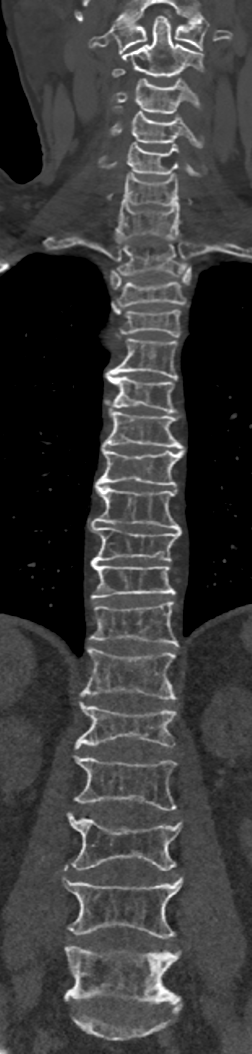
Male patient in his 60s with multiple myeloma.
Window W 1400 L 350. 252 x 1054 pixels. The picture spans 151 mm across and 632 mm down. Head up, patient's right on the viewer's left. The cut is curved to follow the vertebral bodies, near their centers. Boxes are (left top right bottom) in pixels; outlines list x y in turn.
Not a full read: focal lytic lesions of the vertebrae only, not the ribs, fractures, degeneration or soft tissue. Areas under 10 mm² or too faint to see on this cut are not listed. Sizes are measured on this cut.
Coronal reconstruction of a spine CT, standard (polyenergetic) image; low-dose, no contrast.
Vertebrae in view: C1 to L5.
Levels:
C1: (88 12 231 53); C2: (112 15 204 76); C3: (112 78 200 114); C4: (110 107 202 147); C5: (99 143 196 175); C6: (107 172 191 206); C7: (116 200 179 238); T1: (118 239 184 276); T2: (120 282 184 306); T3: (122 310 180 336); T4: (109 338 177 377); T5: (108 376 175 412); T6: (104 411 181 448); T7: (97 451 184 485); T8: (92 487 179 529); T9: (92 525 181 563); T10: (91 564 174 597); T11: (89 602 178 645); T12: (80 648 176 699); L1: (74 703 176 748); L2: (74 757 176 809); L3: (65 814 181 870); L4: (63 878 182 938); L5: (65 946 180 1004)
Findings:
[{"label": "focal lytic lesion", "size": "11 mm", "location": "(135 57 148 68)"},
{"label": "focal lytic lesion", "size": "13 mm", "location": "(153 50 174 68)"},
{"label": "focal lytic lesion", "size": "7 mm", "location": "(141 87 150 95)"},
{"label": "focal lytic lesion", "size": "7 mm", "location": "(168 89 179 99)"},
{"label": "focal lytic lesion", "size": "7 mm", "location": "(164 127 171 138)"},
{"label": "focal lytic lesion", "size": "12 mm", "location": "(161 151 178 169)"},
{"label": "focal lytic lesion", "size": "6 mm", "location": "(167 182 174 191)"},
{"label": "focal lytic lesion", "size": "16 mm", "location": "seen as 2 separate areas, of which the first was measured, (123 208 133 234) and (141 216 150 228)"},
{"label": "focal lytic lesion", "size": "12 mm", "location": "(136 247 154 254)"},
{"label": "focal lytic lesion", "size": "4 mm", "location": "(154 291 160 297)"},
{"label": "focal lytic lesion", "size": "9 mm", "location": "(166 286 178 298)"},
{"label": "focal lytic lesion", "size": "8 mm", "location": "(169 315 175 328)"},
{"label": "focal lytic lesion", "size": "14 mm", "location": "(127 346 140 366)"},
{"label": "focal lytic lesion", "size": "17 mm", "location": "(156 346 170 372)"},
{"label": "focal lytic lesion", "size": "8 mm", "location": "(128 385 134 397)"},
{"label": "focal lytic lesion", "size": "14 mm", "location": "(149 387 166 407)"},
{"label": "focal lytic lesion", "size": "14 mm", "location": "(150 422 168 441)"},
{"label": "focal lytic lesion", "size": "19 mm", "location": "seen as 2 separate areas, of which the first was measured, (109 456 137 478) and (153 458 163 481)"},
{"label": "focal lytic lesion", "size": "17 mm", "location": "seen as 3 separate areas, of which the first was measured, (109 493 132 518), (135 497 147 520) and (152 496 164 523)"},
{"label": "focal lytic lesion", "size": "20 mm", "location": "seen as 3 separate areas, of which the first was measured, (104 530 128 556), (143 537 163 553) and (130 537 140 553)"},
{"label": "focal lytic lesion", "size": "22 mm", "location": "seen as 2 separate areas, of which the first was measured, (128 569 163 589) and (105 570 124 590)"},
{"label": "focal lytic lesion", "size": "14 mm", "location": "seen as 6 separate areas, of which the first was measured, (125 612 138 633), (115 615 122 630), (141 611 151 623), (161 625 169 638), (156 611 166 622) and (149 625 156 636)"},
{"label": "focal lytic lesion", "size": "14 mm", "location": "(98 656 110 677)"},
{"label": "focal lytic lesion", "size": "8 mm", "location": "(157 657 166 667)"},
{"label": "focal lytic lesion", "size": "6 mm", "location": "(96 727 103 736)"},
{"label": "focal lytic lesion", "size": "16 mm", "location": "seen as 2 separate areas, of which the first was measured, (139 715 161 732) and (149 730 156 738)"},
{"label": "focal lytic lesion", "size": "10 mm", "location": "seen as 2 separate areas, of which the first was measured, (91 780 102 794) and (104 774 110 785)"},
{"label": "focal lytic lesion", "size": "25 mm", "location": "seen as 2 separate areas, of which the first was measured, (156 767 170 806) and (146 787 153 799)"},
{"label": "focal lytic lesion", "size": "29 mm", "location": "seen as 2 separate areas, of which the first was measured, outline (92 826 95 826 98 830 96 842 104 834 109 840 109 845 112 846 115 839 118 837 130 835 132 837 132 848 128 853 115 853 104 858 98 858 93 855 91 851 91 848 96 845 94 843 89 844 86 842 89 829) and (137 832 162 862)"},
{"label": "focal lytic lesion", "size": "23 mm", "location": "seen as 4 separate areas, of which the first was measured, (143 891 160 928), outline (106 891 109 894 109 901 107 905 103 908 104 920 94 923 92 919 95 916 91 912 91 907 88 904 91 901 94 903), (112 891 132 920) and (88 890 96 897)"},
{"label": "focal lytic lesion", "size": "21 mm", "location": "outline (96 960 103 961 108 967 108 972 104 976 102 982 99 984 91 984 87 989 83 989 83 983 81 979 83 977 90 977 94 980 95 979 93 966)"}]